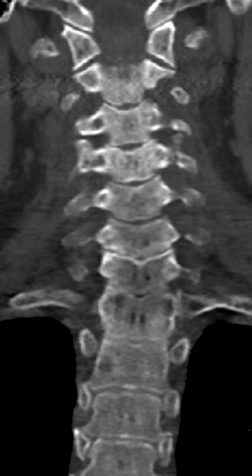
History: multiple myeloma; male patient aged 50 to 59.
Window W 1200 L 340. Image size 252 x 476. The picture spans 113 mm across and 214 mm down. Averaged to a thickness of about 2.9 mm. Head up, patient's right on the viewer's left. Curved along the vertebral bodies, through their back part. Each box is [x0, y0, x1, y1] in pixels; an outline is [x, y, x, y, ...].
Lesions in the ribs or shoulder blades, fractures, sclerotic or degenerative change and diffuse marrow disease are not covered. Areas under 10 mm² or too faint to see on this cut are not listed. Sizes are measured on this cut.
Coronal reconstruction of a spine CT, conventional image; low-dose technique without contrast.
Levels shown: C1 to T4.
Vertebrae:
C1: [31, 22, 204, 69]
C2: [62, 60, 189, 109]
C3: [74, 101, 191, 144]
C4: [75, 138, 197, 181]
C5: [64, 175, 203, 220]
C6: [64, 218, 208, 256]
C7: [70, 250, 199, 291]
T1: [99, 286, 178, 343]
T2: [90, 338, 167, 391]
T3: [86, 392, 160, 439]
T4: [81, 439, 156, 475]
Findings:
Focal osteolytic lesion, 7 x 3 mm, at [116, 296, 123, 310]. 8 x 4 mm focal osteolytic lesion, at [164, 300, 173, 315]. 7 x 6 mm focal osteolytic lesion, at [99, 357, 111, 371].
In all, three focal osteolytic lesions on this image.